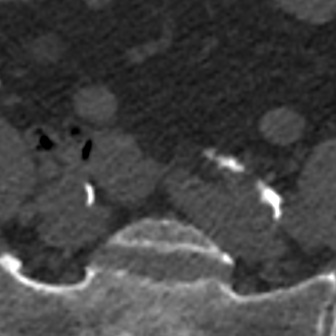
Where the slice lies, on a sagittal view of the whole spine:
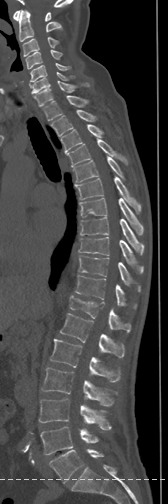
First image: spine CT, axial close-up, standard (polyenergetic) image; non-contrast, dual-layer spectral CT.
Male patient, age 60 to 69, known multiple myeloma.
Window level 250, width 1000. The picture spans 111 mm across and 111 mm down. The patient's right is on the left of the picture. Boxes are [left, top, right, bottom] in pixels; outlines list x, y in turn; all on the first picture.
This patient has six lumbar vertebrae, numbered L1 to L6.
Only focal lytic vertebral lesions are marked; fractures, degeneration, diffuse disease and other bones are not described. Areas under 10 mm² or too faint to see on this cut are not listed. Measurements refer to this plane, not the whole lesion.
Level: L6.
Recorded lesions:
No lytic lesion is recorded on this cut.